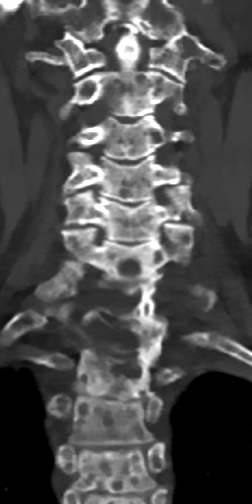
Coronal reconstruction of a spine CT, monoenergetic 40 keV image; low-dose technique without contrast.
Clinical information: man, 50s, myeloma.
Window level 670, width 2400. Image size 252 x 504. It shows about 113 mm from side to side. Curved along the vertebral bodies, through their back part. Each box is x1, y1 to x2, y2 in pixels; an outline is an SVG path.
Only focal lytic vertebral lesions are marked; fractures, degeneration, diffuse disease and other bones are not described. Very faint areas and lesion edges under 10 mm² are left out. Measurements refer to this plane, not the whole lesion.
Vertebrae in view: C1 to T5.
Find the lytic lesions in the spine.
6 x 5 mm focal osteolytic lesion, at x1=81 y1=85 x2=93 y2=95.
5 x 3 mm focal osteolytic lesion, at x1=140 y1=76 x2=149 y2=82.
8 x 5 mm focal osteolytic lesion, at x1=147 y1=128 x2=161 y2=142.
5 x 4 mm focal osteolytic lesion, at x1=120 y1=188 x2=129 y2=196.
19 x 15 mm focal osteolytic lesion, in 4 parts (size of the first), outline M80 305L89 306L90 308L82 316L80 322L82 325L86 326L93 320L98 319L102 323L101 329L96 333L90 334H86L84 330L80 329L77 331L82 338L80 341H67L64 339V329L69 325L70 310Z, outline M116 287H120L124 294L130 296L138 294L139 299L129 311L120 312L112 316L114 314L109 306V292Z, outline M127 352H136V360L134 363L141 371V374L138 377H127L123 374L115 376L111 371L113 365L122 364L124 362V355Z and x1=120 y1=261 x2=139 y2=274.
6 x 3 mm focal osteolytic lesion, at x1=79 y1=404 x2=86 y2=414.
11 x 6 mm focal osteolytic lesion, at x1=94 y1=406 x2=112 y2=425.
7 x 4 mm focal osteolytic lesion, at x1=133 y1=425 x2=143 y2=438.
5 x 3 mm focal osteolytic lesion, at x1=85 y1=474 x2=93 y2=483.
6 x 3 mm focal osteolytic lesion, in 2 parts (size of the first), x1=121 y1=461 x2=128 y2=473 and x1=113 y1=481 x2=121 y2=489.